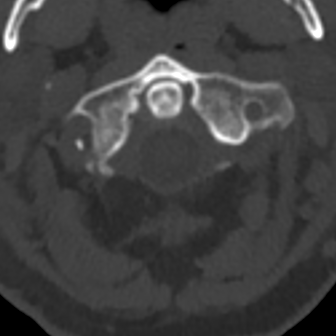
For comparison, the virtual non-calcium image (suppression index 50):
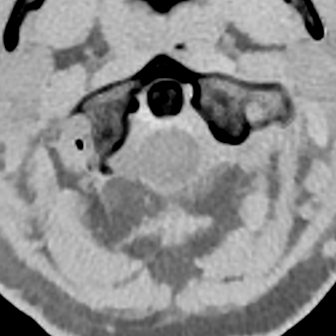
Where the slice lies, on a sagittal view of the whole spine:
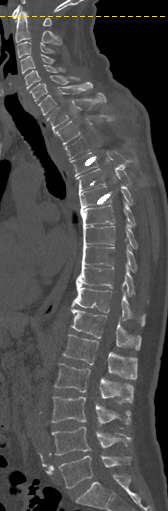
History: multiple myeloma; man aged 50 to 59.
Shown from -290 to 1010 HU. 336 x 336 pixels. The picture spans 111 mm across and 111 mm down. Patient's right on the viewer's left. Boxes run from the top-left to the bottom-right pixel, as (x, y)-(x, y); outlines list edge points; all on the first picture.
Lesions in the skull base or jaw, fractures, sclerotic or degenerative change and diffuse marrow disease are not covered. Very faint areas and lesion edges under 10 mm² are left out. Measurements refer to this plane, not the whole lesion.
First image: transverse CT image centered on the spine, monoenergetic 80 keV image; non-contrast, dual-layer spectral CT.
The slice cuts parts of C1 and C2.
C1 lies at (72, 54)-(293, 173).
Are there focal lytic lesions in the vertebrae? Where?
No focal lytic lesion is marked on this image.